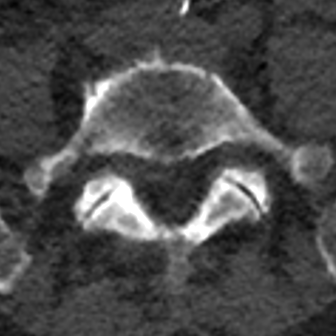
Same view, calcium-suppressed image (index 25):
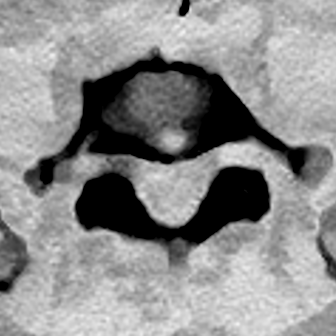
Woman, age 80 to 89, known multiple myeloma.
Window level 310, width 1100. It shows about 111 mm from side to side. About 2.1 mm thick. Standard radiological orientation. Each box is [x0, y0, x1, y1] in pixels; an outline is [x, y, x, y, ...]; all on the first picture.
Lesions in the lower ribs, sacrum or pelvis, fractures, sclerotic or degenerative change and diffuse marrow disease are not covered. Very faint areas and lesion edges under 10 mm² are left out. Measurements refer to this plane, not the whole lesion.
First image: axial CT of the spine, zoomed in, conventional reconstruction; low-dose, no contrast.
Region: lumbar spine.
Vertebra: [41, 53, 289, 288].
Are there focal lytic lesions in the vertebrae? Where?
No lytic lesion was outlined on this cut.